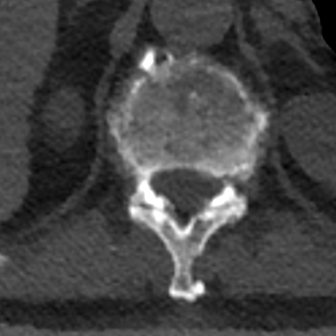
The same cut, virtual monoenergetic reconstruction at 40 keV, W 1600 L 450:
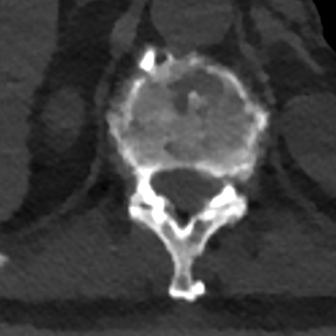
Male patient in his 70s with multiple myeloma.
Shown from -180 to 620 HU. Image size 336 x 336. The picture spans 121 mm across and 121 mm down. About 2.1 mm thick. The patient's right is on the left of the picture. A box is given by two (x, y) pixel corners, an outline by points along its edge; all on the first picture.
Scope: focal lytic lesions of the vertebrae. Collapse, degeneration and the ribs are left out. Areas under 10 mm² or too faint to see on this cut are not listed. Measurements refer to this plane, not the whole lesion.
First image: transverse CT image centered on the spine, monoenergetic 80 keV image; low-dose, no contrast.
The slice lies in the thoracic spine.
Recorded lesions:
Osteolytic lesion, 20 mm, outline (197, 69) (203, 69) (208, 74) (216, 76) (222, 83) (222, 94) (219, 97) (201, 95) (193, 89) (187, 95) (187, 110) (180, 114) (172, 102) (174, 91) (168, 85) (183, 77) (192, 76).